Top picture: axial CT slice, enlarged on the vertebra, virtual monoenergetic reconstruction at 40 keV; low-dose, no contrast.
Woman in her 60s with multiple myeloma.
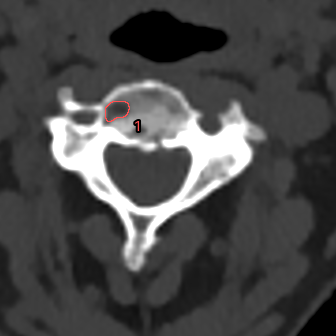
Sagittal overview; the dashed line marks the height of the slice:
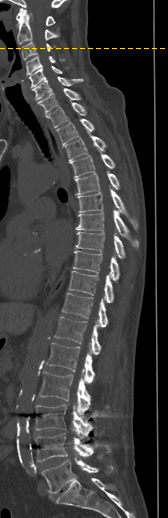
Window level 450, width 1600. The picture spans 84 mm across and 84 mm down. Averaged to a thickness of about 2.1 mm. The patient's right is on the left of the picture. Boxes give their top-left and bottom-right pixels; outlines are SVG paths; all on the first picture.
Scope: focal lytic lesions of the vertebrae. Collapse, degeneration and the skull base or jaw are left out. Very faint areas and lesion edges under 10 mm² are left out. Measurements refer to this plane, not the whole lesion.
Level: C3.
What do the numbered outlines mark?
1. Osteolytic lesion, 6 mm, at x1=106 y1=102 x2=128 y2=120.